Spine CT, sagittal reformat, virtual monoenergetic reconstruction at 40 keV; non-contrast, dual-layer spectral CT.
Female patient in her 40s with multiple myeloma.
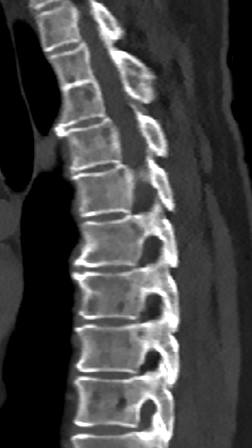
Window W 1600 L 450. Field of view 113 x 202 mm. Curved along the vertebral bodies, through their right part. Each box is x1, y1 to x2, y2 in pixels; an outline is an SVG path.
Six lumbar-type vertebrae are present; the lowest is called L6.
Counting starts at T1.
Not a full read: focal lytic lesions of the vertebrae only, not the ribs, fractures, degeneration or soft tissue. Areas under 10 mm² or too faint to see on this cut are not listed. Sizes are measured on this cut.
The image shows T1 to T11.
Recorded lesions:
Focal lytic lesion, 5 by 2 mm, at x1=45 y1=19 x2=50 y2=28. 5 by 3 mm focal lytic lesion, at x1=84 y1=89 x2=91 y2=99. Focal lytic lesion, 4 by 4 mm, in 2 parts (size of the first), x1=101 y1=128 x2=109 y2=136 and x1=84 y1=140 x2=93 y2=147. Focal lytic lesion, 5 by 3 mm, at x1=132 y1=224 x2=139 y2=233. 6 by 4 mm focal lytic lesion, at x1=88 y1=300 x2=96 y2=310. Focal lytic lesion, 5 by 4 mm, at x1=116 y1=303 x2=124 y2=313. 6 by 3 mm focal lytic lesion, at x1=99 y1=351 x2=111 y2=357. 9 by 5 mm focal lytic lesion, at x1=115 y1=393 x2=126 y2=411.
In all, eight focal lytic lesions on this image. Largest: 9 by 5 mm.